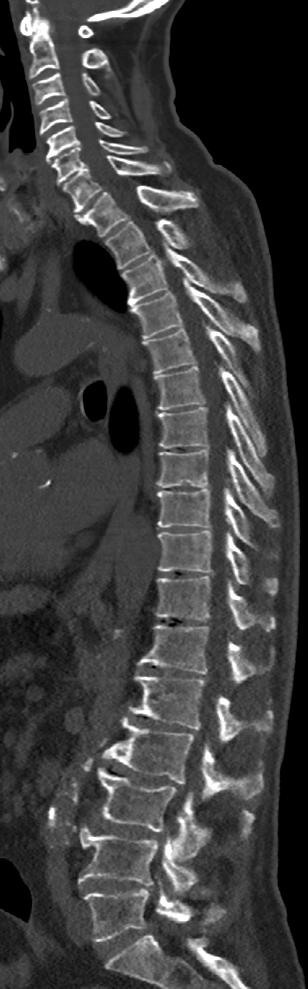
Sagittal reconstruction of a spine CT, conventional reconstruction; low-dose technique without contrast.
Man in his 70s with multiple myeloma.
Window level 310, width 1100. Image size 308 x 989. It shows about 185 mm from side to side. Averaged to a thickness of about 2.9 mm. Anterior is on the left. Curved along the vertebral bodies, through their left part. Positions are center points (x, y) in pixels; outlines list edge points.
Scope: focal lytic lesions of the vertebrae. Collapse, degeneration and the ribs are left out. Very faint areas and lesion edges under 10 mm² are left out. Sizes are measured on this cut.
Vertebrae in view: C1 to L5.
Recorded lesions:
6 by 4 mm lytic lesion, at center (64, 160).
8 by 5 mm lytic lesion, at center (101, 221).
5 by 3 mm lytic lesion, at center (142, 740).